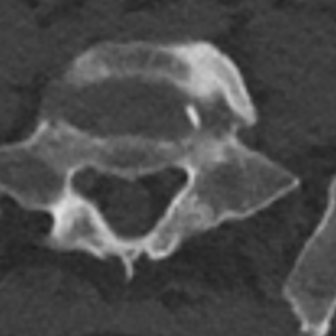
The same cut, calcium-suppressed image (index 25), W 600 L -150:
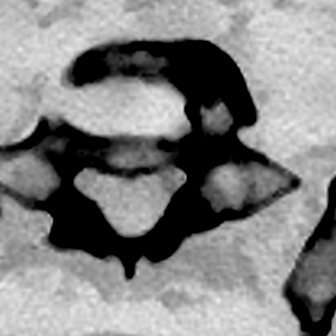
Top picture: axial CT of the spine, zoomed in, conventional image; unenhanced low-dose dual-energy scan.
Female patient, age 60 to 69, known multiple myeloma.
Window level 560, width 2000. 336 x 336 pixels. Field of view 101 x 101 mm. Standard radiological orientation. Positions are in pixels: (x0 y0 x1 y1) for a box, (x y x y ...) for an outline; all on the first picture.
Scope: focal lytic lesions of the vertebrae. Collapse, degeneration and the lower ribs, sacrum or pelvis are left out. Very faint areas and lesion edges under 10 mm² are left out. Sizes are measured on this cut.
Region: lumbar spine.
Level: L5.
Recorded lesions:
No focal lytic lesion is marked on this image.